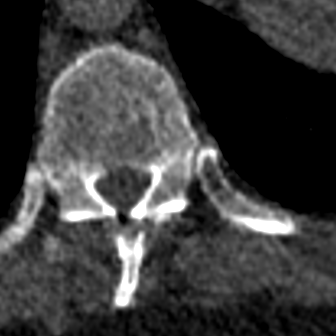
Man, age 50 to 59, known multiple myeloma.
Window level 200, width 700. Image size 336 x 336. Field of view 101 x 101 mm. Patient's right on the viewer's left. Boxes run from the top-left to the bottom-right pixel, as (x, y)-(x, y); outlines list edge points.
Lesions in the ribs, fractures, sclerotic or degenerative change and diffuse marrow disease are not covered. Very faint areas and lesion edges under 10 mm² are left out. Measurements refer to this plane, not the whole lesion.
Axial CT slice, enlarged on the vertebra, conventional image; low-dose technique without contrast.
Region: thoracic spine.
The slice cuts parts of T10 and T11.
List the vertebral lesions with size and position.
No lytic lesion is recorded on this cut.